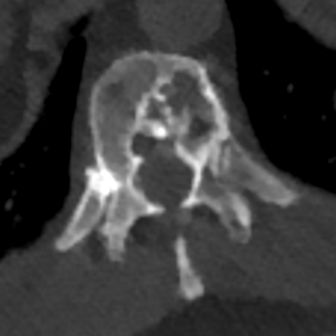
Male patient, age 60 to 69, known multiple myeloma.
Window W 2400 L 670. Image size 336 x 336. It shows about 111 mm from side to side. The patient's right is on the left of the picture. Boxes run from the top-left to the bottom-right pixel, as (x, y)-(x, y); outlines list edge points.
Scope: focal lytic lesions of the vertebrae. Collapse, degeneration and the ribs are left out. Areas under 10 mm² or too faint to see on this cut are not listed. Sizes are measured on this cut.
Transverse CT image centered on the spine, 40 keV virtual monoenergetic image; low-dose technique without contrast.
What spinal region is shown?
Region: thoracic spine.
Levels in the slice: T10 and T11.
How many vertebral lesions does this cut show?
Four osteolytic lesions.
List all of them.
- Osteolytic lesion, 6 x 4 mm, at (106, 81)-(123, 96).
- Osteolytic lesion, 9 x 7 mm, at (133, 134)-(157, 156).
- Osteolytic lesion, 14 x 10 mm, at (168, 72)-(199, 114).
- Osteolytic lesion, 8 x 6 mm, at (192, 116)-(210, 138).